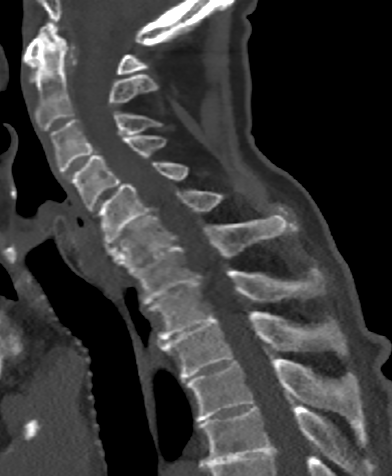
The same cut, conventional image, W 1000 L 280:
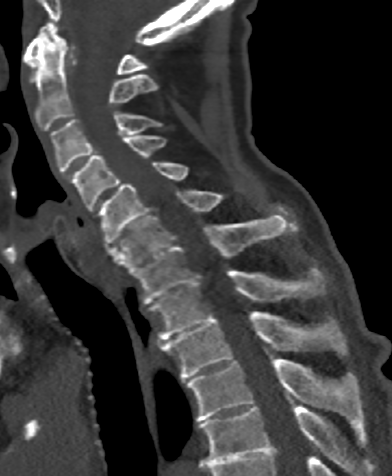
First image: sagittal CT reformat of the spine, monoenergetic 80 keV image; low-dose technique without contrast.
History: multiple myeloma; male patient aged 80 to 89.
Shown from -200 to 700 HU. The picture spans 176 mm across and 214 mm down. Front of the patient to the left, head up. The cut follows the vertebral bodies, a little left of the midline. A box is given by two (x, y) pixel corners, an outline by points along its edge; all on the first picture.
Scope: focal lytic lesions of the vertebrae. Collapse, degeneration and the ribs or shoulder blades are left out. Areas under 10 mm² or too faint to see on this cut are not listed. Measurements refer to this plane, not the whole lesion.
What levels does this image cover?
Levels shown: C1 to T5.
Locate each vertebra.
C1: (23, 23)-(146, 75)
C2: (32, 27)-(157, 130)
C3: (50, 112)-(161, 170)
C4: (71, 136)-(165, 210)
C5: (99, 162)-(187, 242)
C6: (106, 190)-(221, 271)
C7: (132, 214)-(297, 303)
T1: (151, 268)-(323, 338)
T2: (162, 312)-(345, 377)
T3: (188, 360)-(363, 434)
T4: (201, 406)-(371, 475)
T5: (201, 452)-(333, 475)
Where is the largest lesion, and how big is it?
No lytic lesion was outlined on this cut.